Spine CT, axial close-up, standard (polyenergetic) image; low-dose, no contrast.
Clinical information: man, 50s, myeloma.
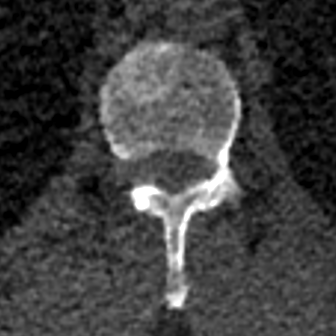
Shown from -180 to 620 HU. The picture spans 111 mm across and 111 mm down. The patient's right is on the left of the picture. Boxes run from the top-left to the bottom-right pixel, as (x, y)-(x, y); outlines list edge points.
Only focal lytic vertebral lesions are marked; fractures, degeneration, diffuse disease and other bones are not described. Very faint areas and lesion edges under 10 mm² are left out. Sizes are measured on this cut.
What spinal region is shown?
Region: lumbar spine.
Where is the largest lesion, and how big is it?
No focal lytic lesion is marked on this image.